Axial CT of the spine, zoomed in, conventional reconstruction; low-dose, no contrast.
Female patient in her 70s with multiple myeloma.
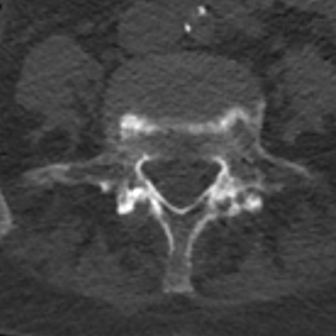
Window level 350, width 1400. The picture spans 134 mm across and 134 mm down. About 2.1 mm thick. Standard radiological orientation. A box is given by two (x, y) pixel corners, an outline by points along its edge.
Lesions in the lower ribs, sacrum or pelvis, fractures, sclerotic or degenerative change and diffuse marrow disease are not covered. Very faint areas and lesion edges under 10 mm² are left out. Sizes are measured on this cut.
The slice lies in the lumbar spine.
Findings:
Focal lytic lesion, 13 mm, seen as 2 separate areas, of which the first was measured, (256, 154)-(274, 181) and (243, 132)-(254, 155); about -40 HU inside.
Summary: one focal lytic lesion.